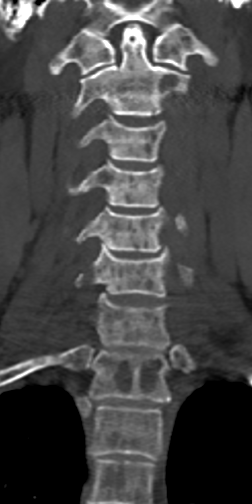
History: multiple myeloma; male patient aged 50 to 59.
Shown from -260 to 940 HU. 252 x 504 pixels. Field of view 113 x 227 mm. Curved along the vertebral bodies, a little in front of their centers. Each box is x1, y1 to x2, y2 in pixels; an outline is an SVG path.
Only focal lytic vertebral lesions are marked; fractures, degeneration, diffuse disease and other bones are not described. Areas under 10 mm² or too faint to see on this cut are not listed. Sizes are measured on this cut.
Spine CT, coronal reformat, conventional image; low-dose technique without contrast.
Levels shown: C1 to T3.
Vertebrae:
C1: x1=48 y1=24 x2=216 y2=74; C2: x1=73 y1=26 x2=190 y2=116; C3: x1=79 y1=116 x2=166 y2=161; C4: x1=69 y1=162 x2=164 y2=207; C5: x1=76 y1=207 x2=185 y2=252; C6: x1=75 y1=249 x2=193 y2=297; C7: x1=96 y1=293 x2=169 y2=349; T1: x1=89 y1=351 x2=170 y2=401; T2: x1=88 y1=406 x2=162 y2=459; T3: x1=87 y1=460 x2=154 y2=503
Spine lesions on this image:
9 mm osteolytic lesion, at x1=159 y1=75 x2=178 y2=90. Osteolytic lesion, 8 mm, at x1=97 y1=172 x2=113 y2=182. Osteolytic lesion, 6 mm, at x1=105 y1=313 x2=117 y2=318. 16 mm osteolytic lesion, seen as 2 separate areas, of which the first was measured, x1=141 y1=359 x2=160 y2=391 and x1=114 y1=361 x2=131 y2=391. Osteolytic lesion, 6 mm, at x1=108 y1=433 x2=117 y2=446. 12 mm osteolytic lesion, at x1=103 y1=466 x2=125 y2=487.
Total: six osteolytic lesions. Largest: 16 mm.